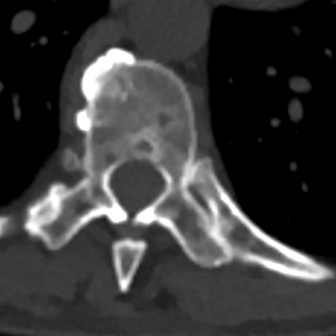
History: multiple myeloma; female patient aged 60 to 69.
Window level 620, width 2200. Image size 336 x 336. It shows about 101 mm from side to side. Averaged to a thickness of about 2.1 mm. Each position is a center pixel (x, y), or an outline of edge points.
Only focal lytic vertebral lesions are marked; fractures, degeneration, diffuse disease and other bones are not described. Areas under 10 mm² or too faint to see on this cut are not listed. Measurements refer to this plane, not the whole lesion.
Axial CT slice, enlarged on the vertebra, monoenergetic 40 keV image; low-dose technique without contrast.
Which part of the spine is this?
Region: thoracic spine.
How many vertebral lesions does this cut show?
Two focal osteolytic lesions.
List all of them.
- Focal osteolytic lesion, 5 by 3 mm, at center (143, 145).
- Focal osteolytic lesion, 4 by 4 mm, at center (165, 119).